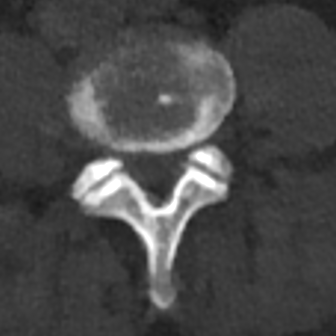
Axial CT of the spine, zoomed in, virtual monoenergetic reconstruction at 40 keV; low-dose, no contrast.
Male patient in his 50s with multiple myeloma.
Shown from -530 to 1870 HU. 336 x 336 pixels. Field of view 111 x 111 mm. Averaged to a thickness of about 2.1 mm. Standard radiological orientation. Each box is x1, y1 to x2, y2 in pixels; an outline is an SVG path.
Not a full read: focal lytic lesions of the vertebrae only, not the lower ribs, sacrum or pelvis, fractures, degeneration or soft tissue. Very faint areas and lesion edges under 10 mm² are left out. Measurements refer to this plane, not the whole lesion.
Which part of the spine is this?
Region: lumbar spine.
The vertebra's cross-section is at x1=70 y1=45 x2=235 y2=307.
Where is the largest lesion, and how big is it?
No lytic lesion was outlined on this cut.